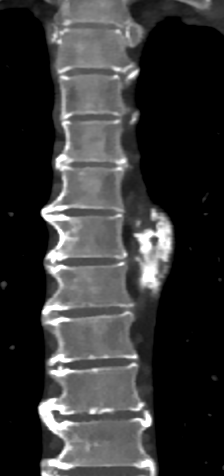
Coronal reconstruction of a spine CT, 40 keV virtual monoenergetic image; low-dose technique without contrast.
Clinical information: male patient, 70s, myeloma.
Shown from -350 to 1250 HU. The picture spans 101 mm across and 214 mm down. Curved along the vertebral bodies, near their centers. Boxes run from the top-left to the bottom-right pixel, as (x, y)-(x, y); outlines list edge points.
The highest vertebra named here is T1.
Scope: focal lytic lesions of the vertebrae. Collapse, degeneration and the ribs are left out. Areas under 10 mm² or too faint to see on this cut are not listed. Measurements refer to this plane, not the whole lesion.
The image shows T1 to T10.
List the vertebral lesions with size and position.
[{"label": "focal lytic lesion", "size": "1.1 x 0.4 cm", "location": "(66, 86)-(75, 110)"},
{"label": "focal lytic lesion", "size": "0.6 x 0.3 cm", "location": "(106, 136)-(112, 149)"},
{"label": "focal lytic lesion", "size": "0.9 x 0.6 cm", "location": "(102, 173)-(115, 191)"}]